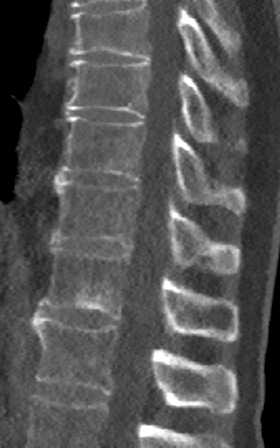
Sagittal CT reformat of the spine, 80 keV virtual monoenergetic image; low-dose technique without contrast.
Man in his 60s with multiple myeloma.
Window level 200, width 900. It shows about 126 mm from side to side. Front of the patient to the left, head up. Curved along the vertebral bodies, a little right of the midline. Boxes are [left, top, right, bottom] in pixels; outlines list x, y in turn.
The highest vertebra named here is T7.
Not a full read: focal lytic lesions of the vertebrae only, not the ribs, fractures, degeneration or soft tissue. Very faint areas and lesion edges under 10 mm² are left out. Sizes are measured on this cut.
Levels shown: T7 to L2.
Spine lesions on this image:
0.7 x 0.5 cm lytic lesion, at [55, 280, 66, 293]. 1.2 x 0.9 cm lytic lesion, at [206, 308, 231, 328].
Summary: two lytic lesions. Largest: 1.2 x 0.9 cm.